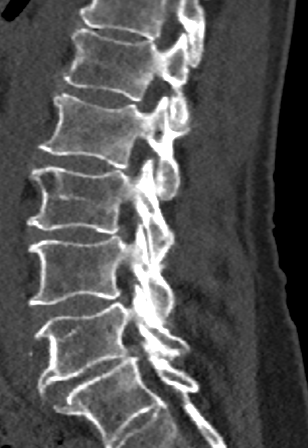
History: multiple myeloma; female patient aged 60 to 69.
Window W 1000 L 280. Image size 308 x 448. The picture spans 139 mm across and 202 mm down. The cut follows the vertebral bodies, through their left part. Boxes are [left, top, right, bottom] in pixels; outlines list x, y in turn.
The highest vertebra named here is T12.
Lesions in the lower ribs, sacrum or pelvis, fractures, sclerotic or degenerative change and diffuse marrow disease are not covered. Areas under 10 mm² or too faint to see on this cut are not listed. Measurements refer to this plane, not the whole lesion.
Spine CT, sagittal reformat, conventional reconstruction; low-dose technique without contrast.
Levels shown: T12 to L5.
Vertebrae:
T12: [79, 0, 204, 66]
L1: [63, 29, 189, 129]
L2: [40, 93, 183, 199]
L3: [27, 160, 173, 263]
L4: [29, 225, 173, 322]
L5: [36, 285, 189, 392]
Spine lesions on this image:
| Label | Size on this cut | Position |
|---|---|---|
| focal osteolytic lesion | 9 by 6 mm | [41, 173, 55, 191] |